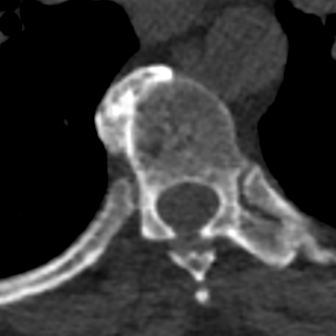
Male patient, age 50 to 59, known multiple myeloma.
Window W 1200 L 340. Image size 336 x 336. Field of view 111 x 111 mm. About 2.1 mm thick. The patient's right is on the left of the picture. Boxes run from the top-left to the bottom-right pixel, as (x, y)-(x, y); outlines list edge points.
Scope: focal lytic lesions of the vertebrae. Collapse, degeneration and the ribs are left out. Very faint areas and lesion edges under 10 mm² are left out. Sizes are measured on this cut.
Axial CT slice, enlarged on the vertebra, conventional image; unenhanced low-dose dual-energy scan.
Thoracic spine.
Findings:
- 1.1 x 0.8 cm lytic lesion, at (139, 126)-(165, 158).